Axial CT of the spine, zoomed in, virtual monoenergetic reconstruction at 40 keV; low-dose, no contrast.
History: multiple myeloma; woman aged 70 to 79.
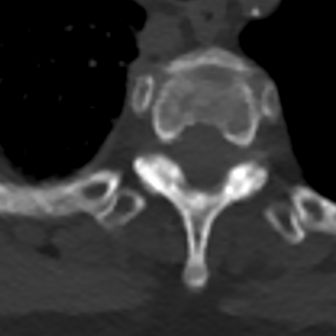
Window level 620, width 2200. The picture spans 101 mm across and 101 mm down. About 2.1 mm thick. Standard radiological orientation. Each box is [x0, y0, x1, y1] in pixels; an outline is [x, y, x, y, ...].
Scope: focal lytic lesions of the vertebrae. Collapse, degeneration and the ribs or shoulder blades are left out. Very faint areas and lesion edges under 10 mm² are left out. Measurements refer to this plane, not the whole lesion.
Thoracic spine.
Levels in the slice: T1, T2 and T3.
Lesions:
No lytic lesion is recorded on this cut.